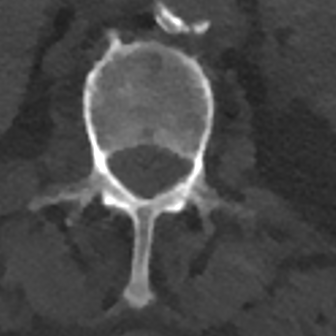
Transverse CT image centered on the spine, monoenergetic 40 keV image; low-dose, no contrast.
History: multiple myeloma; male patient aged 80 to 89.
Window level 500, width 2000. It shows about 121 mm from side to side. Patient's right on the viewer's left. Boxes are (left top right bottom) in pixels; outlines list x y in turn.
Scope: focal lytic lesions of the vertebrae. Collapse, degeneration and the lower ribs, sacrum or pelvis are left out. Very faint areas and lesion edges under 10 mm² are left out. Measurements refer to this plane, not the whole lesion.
The slice lies in the lumbar spine.
Spine lesions on this image:
No lytic lesion is recorded on this cut.